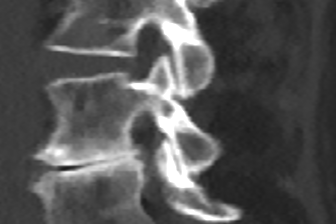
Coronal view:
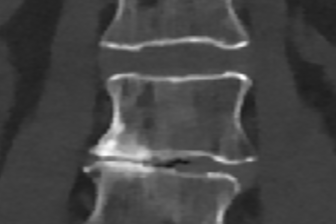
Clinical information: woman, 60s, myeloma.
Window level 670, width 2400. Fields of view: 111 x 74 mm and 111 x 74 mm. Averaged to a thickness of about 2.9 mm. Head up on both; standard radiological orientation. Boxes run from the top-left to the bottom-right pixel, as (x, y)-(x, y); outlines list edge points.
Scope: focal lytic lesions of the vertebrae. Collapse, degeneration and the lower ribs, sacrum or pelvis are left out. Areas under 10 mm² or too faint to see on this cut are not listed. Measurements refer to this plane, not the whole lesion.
Sagittal and coronal CT close-ups of one vertebra, monoenergetic 40 keV image; unenhanced low-dose dual-energy scan.
Region: lumbar spine.
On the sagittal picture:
Focal osteolytic lesion, partly visible, at (85, 0)-(135, 23).
Focal osteolytic lesion, 10 x 8 mm, seen as 2 separate areas, of which the first was measured, (64, 84)-(87, 113) and (93, 80)-(113, 105).
Focal osteolytic lesion, 8 x 6 mm, at (91, 180)-(109, 205).
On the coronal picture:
- Focal osteolytic lesion, partly visible, seen as 2 separate areas, (137, 0)-(161, 9) and (152, 10)-(162, 26).
- Focal osteolytic lesion, 11 x 6 mm, seen as 2 separate areas, of which the first was measured, (137, 83)-(156, 116) and (122, 80)-(129, 96).
- Focal osteolytic lesion, 7 x 4 mm, at (210, 134)-(221, 151).
- Focal osteolytic lesion, 6 x 4 mm, at (238, 141)-(251, 156).